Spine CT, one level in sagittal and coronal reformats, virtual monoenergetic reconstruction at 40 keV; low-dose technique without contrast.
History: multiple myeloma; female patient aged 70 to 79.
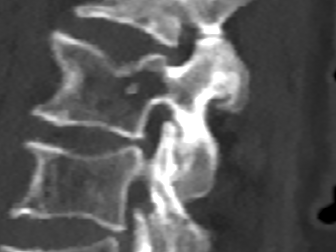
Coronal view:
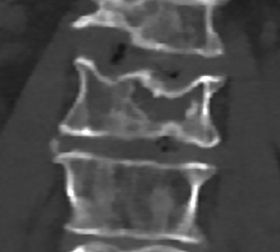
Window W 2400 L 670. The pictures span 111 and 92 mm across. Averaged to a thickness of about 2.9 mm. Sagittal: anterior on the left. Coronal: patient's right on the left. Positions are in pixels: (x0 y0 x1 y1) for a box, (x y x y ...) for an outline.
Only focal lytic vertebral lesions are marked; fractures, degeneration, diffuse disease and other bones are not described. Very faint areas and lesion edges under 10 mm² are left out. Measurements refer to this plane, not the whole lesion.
Lumbar spine.
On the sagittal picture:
[{"label": "lytic lesion", "size": "29 by 20 mm", "location": "outline (96 67 114 77 129 77 140 70 155 72 162 78 165 91 150 96 141 110 133 114 129 127 120 121 110 123 105 115 93 118 81 107 78 99 83 88 83 73)"},
{"label": "lytic lesion", "size": "12 by 5 mm", "location": "outline (80 176 83 180 79 194 74 199 66 197 64 204 61 204 60 194 63 191 72 190 74 179)"}]
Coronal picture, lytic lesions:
[{"label": "lytic lesion", "size": "6 by 4 mm", "location": "(127 15 143 26)"},
{"label": "lytic lesion", "size": "15 by 10 mm", "location": "(174 5 205 46)"},
{"label": "lytic lesion", "size": "18 by 9 mm", "location": "(85 73 111 128)"},
{"label": "lytic lesion", "size": "24 by 14 mm", "location": "outline (136 80 155 98 165 97 170 100 180 98 200 84 202 96 198 100 192 99 188 102 185 117 182 120 168 119 153 122 130 96 135 89 133 82)"},
{"label": "lytic lesion", "size": "22 by 14 mm", "location": "seen as 3 separate areas, of which the first was measured, (112 166 157 228), (165 171 190 207) and outline (71 160 95 160 96 166 103 171 95 172 91 178 90 198 82 193 85 189 86 177 82 173 74 173 70 166)"}]
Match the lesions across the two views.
Sagittal (78 67 165 127) matches coronal (85 73 111 128); AP 29 mm, transverse 9 mm, craniocaudal 20 mm.